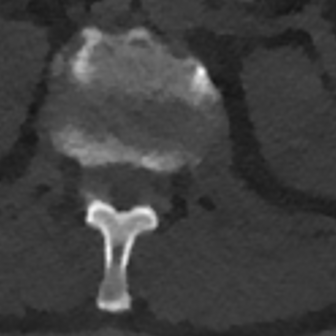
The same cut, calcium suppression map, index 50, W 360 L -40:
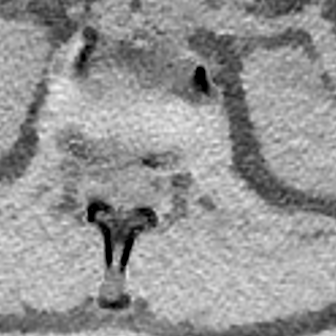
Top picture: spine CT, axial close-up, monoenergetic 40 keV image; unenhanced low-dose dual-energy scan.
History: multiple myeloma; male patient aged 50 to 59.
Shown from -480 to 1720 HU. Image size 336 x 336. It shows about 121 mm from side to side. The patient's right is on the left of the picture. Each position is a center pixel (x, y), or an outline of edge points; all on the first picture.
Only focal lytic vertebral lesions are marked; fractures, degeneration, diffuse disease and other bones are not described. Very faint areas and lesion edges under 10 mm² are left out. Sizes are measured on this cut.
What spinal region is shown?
The slice lies in the lumbar spine.
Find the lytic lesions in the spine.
No lytic lesion is recorded on this cut.